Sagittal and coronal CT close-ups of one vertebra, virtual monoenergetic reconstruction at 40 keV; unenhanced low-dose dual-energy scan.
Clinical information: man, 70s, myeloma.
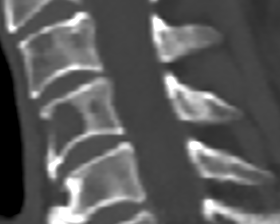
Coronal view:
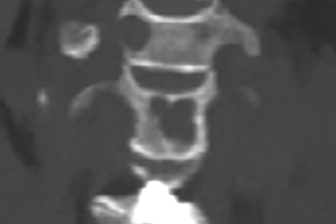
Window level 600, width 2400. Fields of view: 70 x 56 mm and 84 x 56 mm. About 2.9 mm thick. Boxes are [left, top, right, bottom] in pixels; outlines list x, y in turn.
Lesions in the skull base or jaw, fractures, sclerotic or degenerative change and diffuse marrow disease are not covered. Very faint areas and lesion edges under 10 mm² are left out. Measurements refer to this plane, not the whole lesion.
The pictures show the cervical spine.
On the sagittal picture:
Focal lytic lesion, 12 by 8 mm, at [52, 103, 82, 149].
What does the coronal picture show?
Focal lytic lesion, 10 by 8 mm, at [112, 15, 150, 50]. 14 by 10 mm focal lytic lesion, at [151, 97, 192, 144].
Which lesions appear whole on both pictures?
Sagittal [52, 103, 82, 149] matches coronal [151, 97, 192, 144]; AP 8 mm, transverse 10 mm, craniocaudal 12 mm.